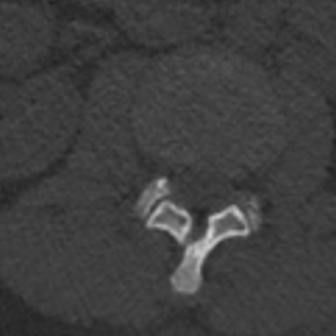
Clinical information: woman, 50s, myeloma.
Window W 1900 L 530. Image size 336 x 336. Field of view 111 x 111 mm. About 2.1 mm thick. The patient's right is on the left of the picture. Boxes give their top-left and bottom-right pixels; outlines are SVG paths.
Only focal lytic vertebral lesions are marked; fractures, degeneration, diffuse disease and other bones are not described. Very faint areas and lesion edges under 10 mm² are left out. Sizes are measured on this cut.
Axial CT of the spine, zoomed in, conventional image; unenhanced low-dose dual-energy scan.
The slice lies in the lumbar spine.
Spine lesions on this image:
No focal lytic lesion is marked on this image.